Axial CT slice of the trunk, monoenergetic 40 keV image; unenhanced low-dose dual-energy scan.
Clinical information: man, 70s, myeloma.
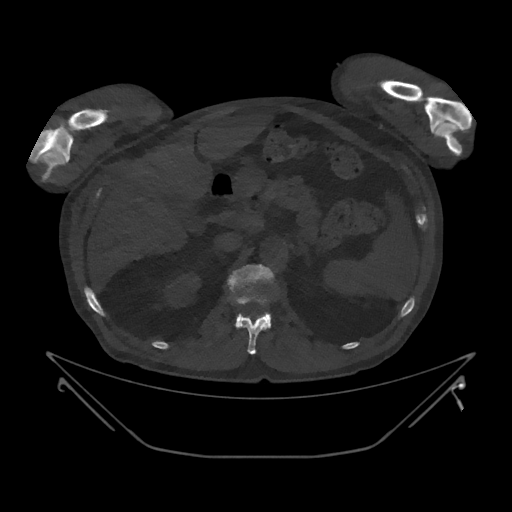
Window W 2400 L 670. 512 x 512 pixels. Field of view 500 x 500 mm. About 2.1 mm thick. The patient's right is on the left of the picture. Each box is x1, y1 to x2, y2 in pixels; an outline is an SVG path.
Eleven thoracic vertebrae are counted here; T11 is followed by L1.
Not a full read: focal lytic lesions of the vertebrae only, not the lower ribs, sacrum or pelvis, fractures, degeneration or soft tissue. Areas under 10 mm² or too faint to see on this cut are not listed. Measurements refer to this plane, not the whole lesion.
Lumbar spine.
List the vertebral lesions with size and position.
No focal lytic lesion is marked on this image.